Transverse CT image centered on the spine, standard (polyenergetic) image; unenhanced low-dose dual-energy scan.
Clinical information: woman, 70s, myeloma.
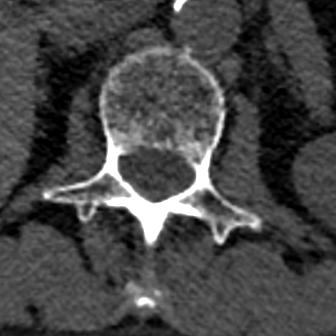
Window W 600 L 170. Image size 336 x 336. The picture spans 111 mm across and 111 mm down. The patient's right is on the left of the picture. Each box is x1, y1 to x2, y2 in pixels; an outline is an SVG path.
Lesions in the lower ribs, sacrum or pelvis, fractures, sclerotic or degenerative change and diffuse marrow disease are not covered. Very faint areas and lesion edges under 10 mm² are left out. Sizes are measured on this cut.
Lumbar spine.
Findings:
6 by 5 mm osteolytic lesion, at x1=194 y1=86 x2=211 y2=102.
Total: one osteolytic lesion.